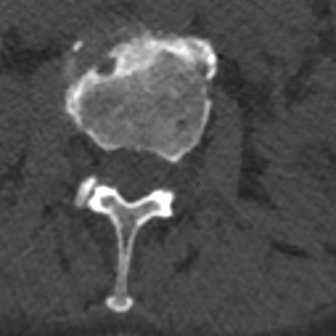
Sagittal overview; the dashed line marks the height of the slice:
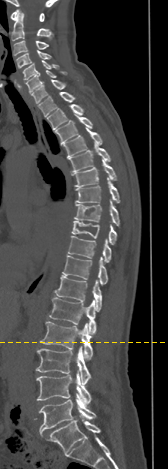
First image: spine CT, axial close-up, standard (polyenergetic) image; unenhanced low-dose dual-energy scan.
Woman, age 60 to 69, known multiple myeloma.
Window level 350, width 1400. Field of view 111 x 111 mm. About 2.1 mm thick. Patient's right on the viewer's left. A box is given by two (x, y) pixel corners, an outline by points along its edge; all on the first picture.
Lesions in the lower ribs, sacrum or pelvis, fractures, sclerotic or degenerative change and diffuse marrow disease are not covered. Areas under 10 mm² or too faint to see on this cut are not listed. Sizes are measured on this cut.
The slice cuts parts of L2 and L3.
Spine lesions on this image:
No lytic lesion was outlined on this cut.